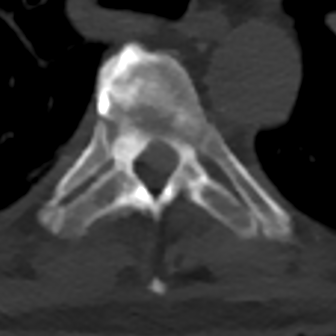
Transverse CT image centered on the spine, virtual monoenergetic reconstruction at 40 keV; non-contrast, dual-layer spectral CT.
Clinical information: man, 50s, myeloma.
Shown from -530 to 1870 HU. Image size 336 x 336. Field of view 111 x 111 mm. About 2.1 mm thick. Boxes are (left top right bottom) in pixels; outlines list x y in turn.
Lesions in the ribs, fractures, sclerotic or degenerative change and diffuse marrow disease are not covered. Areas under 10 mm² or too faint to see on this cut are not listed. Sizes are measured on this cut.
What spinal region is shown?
The slice lies in the thoracic spine.
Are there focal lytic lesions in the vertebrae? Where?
No lytic lesion was outlined on this cut.